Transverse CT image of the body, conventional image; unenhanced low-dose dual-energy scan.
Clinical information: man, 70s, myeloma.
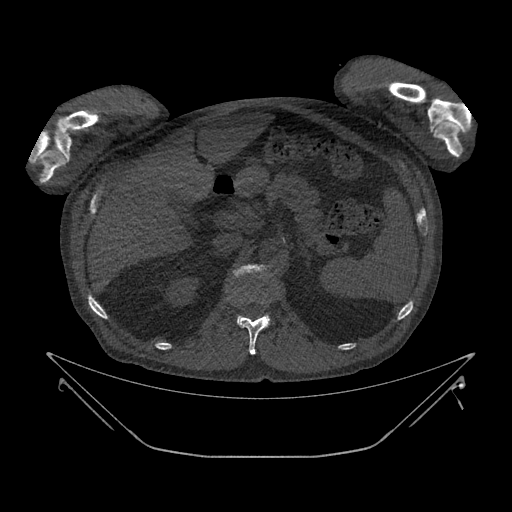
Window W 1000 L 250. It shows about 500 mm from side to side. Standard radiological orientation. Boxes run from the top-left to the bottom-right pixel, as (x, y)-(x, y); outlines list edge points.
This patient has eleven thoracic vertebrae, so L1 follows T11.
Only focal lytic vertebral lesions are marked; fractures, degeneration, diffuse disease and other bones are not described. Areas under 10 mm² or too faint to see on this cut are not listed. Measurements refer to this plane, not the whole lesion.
Lumbar spine.
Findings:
No focal lytic lesion is marked on this image.